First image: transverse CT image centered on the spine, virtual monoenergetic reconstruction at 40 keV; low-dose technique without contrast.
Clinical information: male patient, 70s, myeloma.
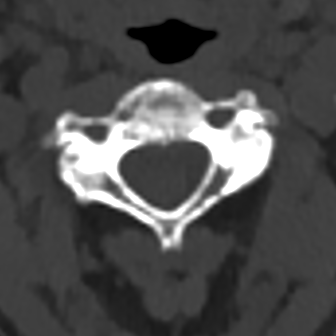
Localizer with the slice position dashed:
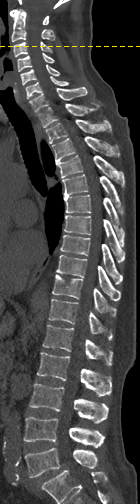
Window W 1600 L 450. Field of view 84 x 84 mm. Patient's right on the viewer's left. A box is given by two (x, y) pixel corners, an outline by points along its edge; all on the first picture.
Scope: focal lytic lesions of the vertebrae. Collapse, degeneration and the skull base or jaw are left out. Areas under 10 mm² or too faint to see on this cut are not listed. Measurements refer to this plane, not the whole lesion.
Level: C3.
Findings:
No lytic lesion is recorded on this cut.